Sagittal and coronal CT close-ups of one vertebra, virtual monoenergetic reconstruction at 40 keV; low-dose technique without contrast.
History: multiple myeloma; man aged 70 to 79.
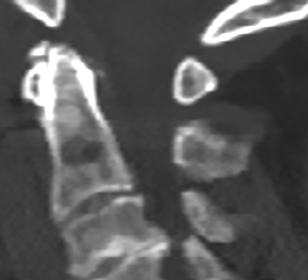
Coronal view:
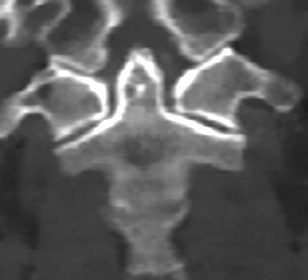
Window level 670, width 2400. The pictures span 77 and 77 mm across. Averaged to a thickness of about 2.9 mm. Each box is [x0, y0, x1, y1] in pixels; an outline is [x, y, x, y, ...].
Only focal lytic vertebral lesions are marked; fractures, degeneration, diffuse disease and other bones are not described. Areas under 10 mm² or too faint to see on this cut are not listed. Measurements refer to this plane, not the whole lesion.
Region: cervical spine.
Centered on C2. Neighbors in view: C1, C3 and C4.
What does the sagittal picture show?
| Label | Size on this cut | Position |
|---|---|---|
| focal lytic lesion | 10 x 6 mm | [61, 142, 101, 165] |
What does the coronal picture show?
| Label | Size on this cut | Position |
|---|---|---|
| focal lytic lesion | 8 x 5 mm | [123, 142, 151, 165] |
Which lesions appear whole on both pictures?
The lesion at [61, 142, 101, 165] (sagittal) is the one at [123, 142, 151, 165] (coronal): 10 mm front to back, 7 mm side to side, 6 mm tall.